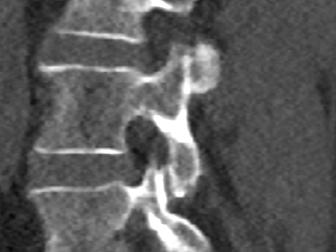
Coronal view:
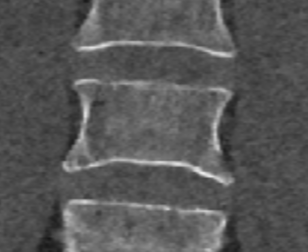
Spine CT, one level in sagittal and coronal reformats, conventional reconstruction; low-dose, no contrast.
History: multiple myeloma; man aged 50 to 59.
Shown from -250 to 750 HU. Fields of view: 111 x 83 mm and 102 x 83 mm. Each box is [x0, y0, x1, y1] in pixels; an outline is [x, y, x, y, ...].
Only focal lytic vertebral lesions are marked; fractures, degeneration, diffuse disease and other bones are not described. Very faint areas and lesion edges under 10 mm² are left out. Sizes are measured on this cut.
Lumbar spine.
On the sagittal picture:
- 22 x 9 mm osteolytic lesion, outline [97, 77, 103, 78, 103, 82, 108, 85, 94, 92, 103, 104, 103, 112, 100, 115, 100, 122, 91, 128, 88, 141, 83, 141, 78, 128, 82, 116, 78, 105, 85, 98, 85, 88]; about 40 HU inside.
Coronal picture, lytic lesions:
- 17 x 5 mm osteolytic lesion, outline [95, 98, 103, 100, 100, 109, 103, 118, 103, 134, 96, 141, 97, 148, 91, 149, 87, 136, 87, 122]; about 40 HU inside.
- 5 x 2 mm osteolytic lesion, at [220, 154, 227, 169].
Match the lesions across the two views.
The lesion at [78, 77, 108, 141] (sagittal) is the one at [87, 98, 103, 149] (coronal): 10 mm front to back, 5 mm side to side, 21 mm tall.